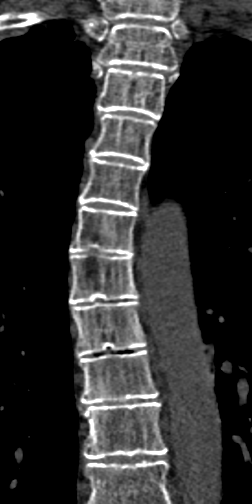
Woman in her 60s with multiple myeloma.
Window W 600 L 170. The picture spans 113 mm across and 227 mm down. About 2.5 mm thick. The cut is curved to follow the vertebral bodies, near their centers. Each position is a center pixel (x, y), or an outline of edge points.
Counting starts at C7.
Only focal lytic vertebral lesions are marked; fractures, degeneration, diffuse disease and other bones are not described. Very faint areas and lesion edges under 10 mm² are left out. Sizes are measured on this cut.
Coronal CT reformat of the spine, conventional reconstruction; low-dose technique without contrast.
Vertebrae in view: C7 to T10.
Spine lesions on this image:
6 x 3 mm focal osteolytic lesion, at center (94, 186). Focal osteolytic lesion, 9 x 5 mm, at center (90, 235). 15 x 7 mm focal osteolytic lesion, at center (90, 272).
Total: three focal osteolytic lesions. Largest: 15 x 7 mm.